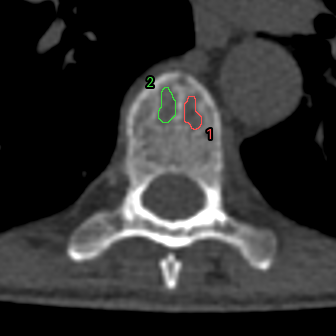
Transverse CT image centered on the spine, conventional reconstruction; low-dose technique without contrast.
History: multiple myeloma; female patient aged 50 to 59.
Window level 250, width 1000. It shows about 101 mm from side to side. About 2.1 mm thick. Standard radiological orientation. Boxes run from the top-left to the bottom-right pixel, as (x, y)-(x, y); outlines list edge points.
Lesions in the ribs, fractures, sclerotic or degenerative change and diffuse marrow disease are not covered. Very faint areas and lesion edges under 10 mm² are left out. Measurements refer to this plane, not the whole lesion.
Thoracic spine.
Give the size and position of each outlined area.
1. Lytic lesion, 1.0 x 0.5 cm, at (185, 97)-(200, 128).
2. Lytic lesion, 1.0 x 0.5 cm, at (159, 88)-(174, 121).